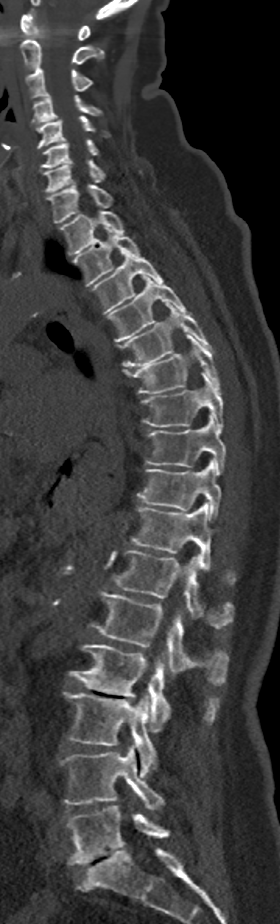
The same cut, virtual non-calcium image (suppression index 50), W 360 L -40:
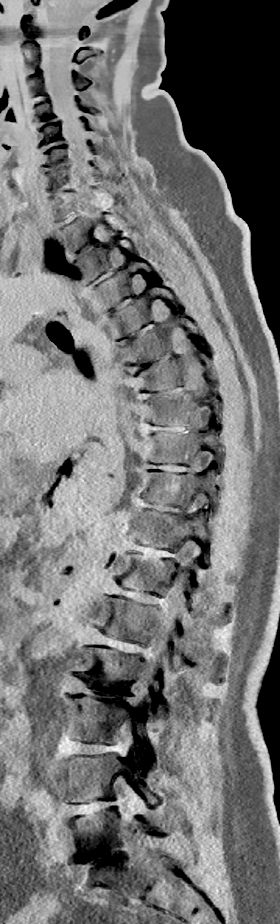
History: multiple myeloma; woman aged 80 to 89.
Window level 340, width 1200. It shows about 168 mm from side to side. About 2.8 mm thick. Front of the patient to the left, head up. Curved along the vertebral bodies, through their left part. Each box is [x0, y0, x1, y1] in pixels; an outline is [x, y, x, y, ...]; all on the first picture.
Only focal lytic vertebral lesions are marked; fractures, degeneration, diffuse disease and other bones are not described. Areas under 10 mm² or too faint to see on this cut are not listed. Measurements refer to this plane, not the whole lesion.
Top picture: sagittal reconstruction of a spine CT, standard (polyenergetic) image; unenhanced low-dose dual-energy scan.
Vertebrae in view: C1 to L5.
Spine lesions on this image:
- 6 x 3 mm lytic lesion, at [25, 50, 29, 58].
- 6 x 4 mm lytic lesion, at [169, 483, 178, 489].
- 12 x 6 mm lytic lesion, at [105, 664, 125, 673]; mean about 60 HU.